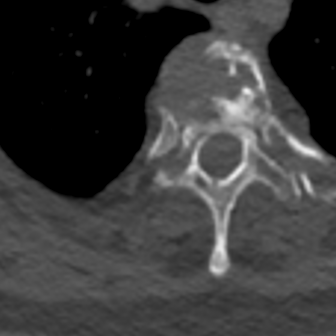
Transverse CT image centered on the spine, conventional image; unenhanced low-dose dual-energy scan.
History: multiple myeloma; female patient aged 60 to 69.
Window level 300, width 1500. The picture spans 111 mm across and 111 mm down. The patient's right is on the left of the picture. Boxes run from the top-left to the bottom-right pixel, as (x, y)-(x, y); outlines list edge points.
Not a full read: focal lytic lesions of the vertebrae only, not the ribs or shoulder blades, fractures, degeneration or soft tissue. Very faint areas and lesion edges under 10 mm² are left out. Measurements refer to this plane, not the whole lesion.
Thoracic spine.
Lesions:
[{"label": "focal osteolytic lesion", "size": "17 x 12 mm", "location": "(206, 59)-(255, 99)"}]